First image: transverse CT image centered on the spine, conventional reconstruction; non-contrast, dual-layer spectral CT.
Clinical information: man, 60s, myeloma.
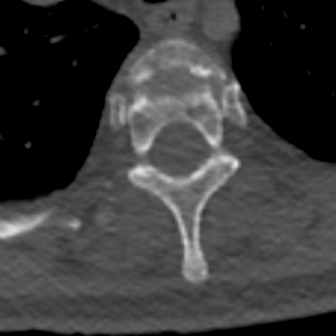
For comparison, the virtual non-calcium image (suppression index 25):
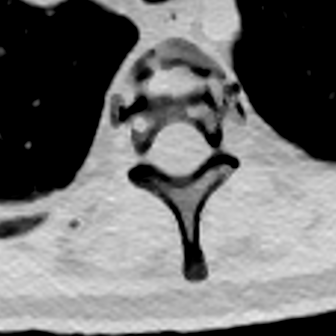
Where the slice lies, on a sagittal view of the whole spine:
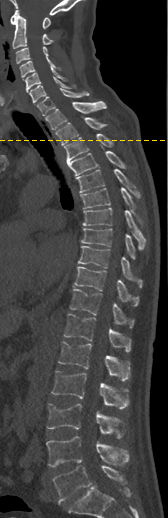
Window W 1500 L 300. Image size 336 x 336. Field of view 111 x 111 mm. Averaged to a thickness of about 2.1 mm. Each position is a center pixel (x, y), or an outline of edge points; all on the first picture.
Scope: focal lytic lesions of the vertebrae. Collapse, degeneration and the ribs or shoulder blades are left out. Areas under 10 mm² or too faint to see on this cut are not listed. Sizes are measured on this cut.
The slice cuts parts of T2 and T3.
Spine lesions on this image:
Lytic lesion, 6 by 5 mm, at center (142, 122). 7 by 3 mm lytic lesion, at center (197, 111).
In all, two lytic lesions on this image.